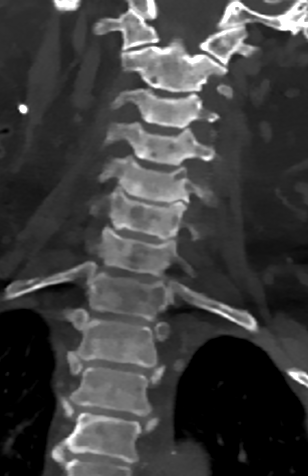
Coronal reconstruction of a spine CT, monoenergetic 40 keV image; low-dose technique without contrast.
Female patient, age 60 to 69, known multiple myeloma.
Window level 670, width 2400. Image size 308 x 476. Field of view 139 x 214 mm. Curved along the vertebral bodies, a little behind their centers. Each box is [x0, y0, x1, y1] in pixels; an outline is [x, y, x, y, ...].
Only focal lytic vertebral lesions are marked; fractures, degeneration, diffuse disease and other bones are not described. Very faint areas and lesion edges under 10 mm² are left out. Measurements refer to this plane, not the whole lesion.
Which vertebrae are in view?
Vertebrae in view: C1 to T5.
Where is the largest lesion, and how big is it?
10 by 5 mm focal osteolytic lesion, in 2 parts (size of the first), [152, 287, 162, 309] and [136, 289, 147, 300].
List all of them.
- 6 by 3 mm focal osteolytic lesion, at [174, 172, 186, 179].
- 6 by 5 mm focal osteolytic lesion, at [130, 207, 142, 217].
- 8 by 4 mm focal osteolytic lesion, at [130, 249, 144, 261].
- 10 by 5 mm focal osteolytic lesion, in 2 parts (size of the first), [152, 287, 162, 309] and [136, 289, 147, 300].